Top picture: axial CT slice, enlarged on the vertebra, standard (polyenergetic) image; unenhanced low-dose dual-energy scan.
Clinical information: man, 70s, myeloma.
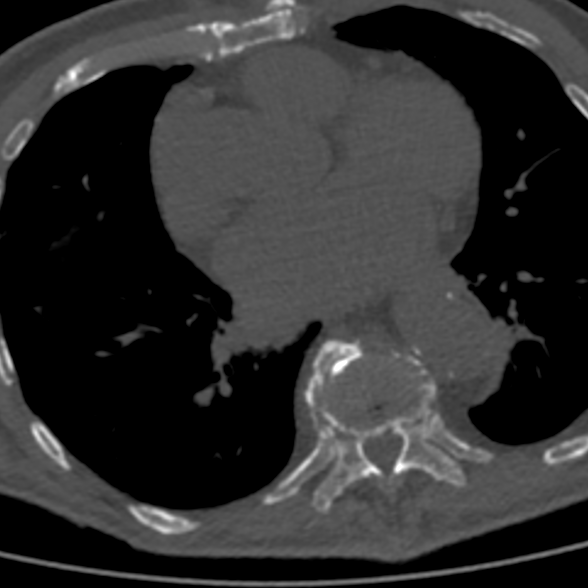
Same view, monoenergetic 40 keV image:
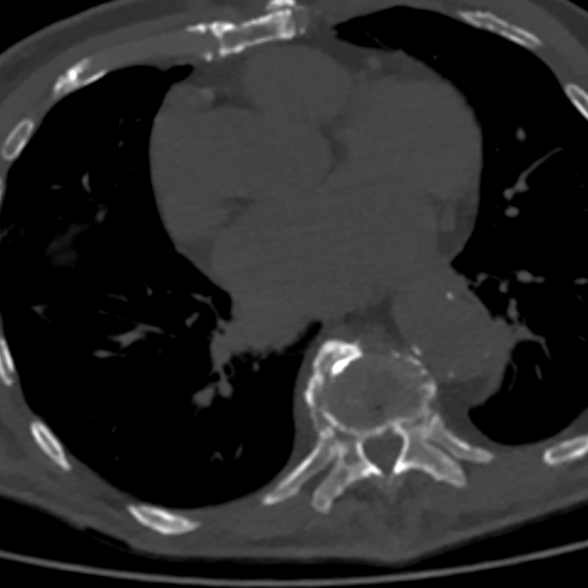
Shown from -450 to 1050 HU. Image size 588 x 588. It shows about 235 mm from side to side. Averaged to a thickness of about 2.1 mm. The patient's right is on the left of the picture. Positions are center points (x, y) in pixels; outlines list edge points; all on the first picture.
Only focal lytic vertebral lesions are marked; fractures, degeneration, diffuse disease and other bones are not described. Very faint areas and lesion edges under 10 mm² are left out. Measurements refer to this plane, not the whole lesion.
The slice lies in the thoracic spine.
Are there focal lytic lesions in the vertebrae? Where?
| Label | Size on this cut | Position |
|---|---|---|
| focal lytic lesion | 16 by 7 mm | outline (336, 430) (353, 436) (354, 452) (358, 456) (358, 462) (349, 465) (346, 463) (345, 454) (349, 446) (344, 441) (338, 440) (335, 437) |